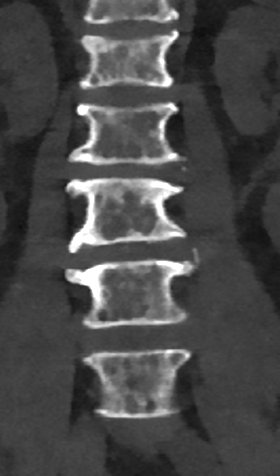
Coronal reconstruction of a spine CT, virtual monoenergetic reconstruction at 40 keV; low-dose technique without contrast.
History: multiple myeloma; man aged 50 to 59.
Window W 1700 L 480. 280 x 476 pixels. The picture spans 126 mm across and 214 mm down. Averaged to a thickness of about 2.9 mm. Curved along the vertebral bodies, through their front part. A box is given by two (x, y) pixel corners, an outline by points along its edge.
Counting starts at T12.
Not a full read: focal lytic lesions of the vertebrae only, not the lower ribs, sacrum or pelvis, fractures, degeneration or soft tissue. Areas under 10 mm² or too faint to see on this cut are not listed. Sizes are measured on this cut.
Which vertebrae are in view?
Levels shown: T12 to L5.
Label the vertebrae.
T12: (85, 0)-(178, 23)
L1: (82, 31)-(178, 87)
L2: (69, 104)-(178, 164)
L3: (65, 178)-(184, 251)
L4: (65, 260)-(193, 328)
L5: (86, 350)-(189, 417)
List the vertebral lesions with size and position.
Partly shown focal lytic lesion, at (142, 0)-(158, 13).
4 mm focal lytic lesion, at (90, 75)-(98, 83).
6 mm focal lytic lesion, at (116, 51)-(126, 58).
7 mm focal lytic lesion, at (136, 65)-(149, 76).
34 mm focal lytic lesion, outline (151, 111) (161, 116) (155, 129) (148, 132) (152, 139) (156, 138) (153, 143) (155, 147) (163, 151) (159, 155) (149, 155) (144, 145) (141, 146) (138, 157) (104, 157) (95, 150) (94, 145) (97, 136) (101, 135) (103, 125) (110, 125) (113, 135) (111, 138) (125, 145) (135, 133) (128, 123) (122, 123) (123, 119).
26 mm focal lytic lesion, outline (127, 191) (138, 198) (136, 203) (139, 206) (149, 206) (155, 209) (153, 227) (144, 234) (130, 225) (123, 235) (109, 239) (104, 236) (103, 226) (111, 222) (102, 220) (98, 216) (101, 209) (106, 206) (108, 198) (122, 204) (125, 199) (122, 195).
24 mm focal lytic lesion, outline (108, 273) (116, 273) (117, 277) (124, 278) (125, 281) (116, 284) (118, 290) (144, 293) (141, 304) (128, 307) (130, 308) (131, 317) (107, 320) (99, 319) (98, 313) (102, 309) (106, 311) (108, 317) (114, 317) (116, 309) (126, 307) (104, 305) (108, 297) (105, 293) (111, 294) (113, 292) (104, 282).
7 mm focal lytic lesion, at (136, 279)-(150, 284).
10 mm focal lytic lesion, in 5 parts (size of the first), (125, 374)-(144, 389), (121, 396)-(145, 411), (103, 359)-(116, 384), (140, 354)-(161, 367) and (122, 359)-(133, 371).
6 mm focal lytic lesion, at (145, 399)-(155, 412).
5 mm focal lytic lesion, at (171, 354)-(180, 362).